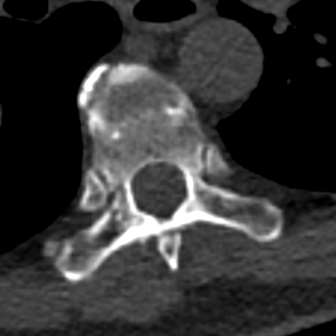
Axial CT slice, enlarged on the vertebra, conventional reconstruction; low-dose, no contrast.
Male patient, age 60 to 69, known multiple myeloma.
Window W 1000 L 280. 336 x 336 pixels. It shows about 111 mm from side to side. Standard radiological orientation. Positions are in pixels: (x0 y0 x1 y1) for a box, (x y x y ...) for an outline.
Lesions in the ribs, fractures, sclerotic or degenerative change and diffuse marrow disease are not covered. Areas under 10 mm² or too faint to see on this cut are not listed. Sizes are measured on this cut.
Region: thoracic spine.
The slice cuts parts of T6 and T7.
The vertebra's cross-section is at (56 95 280 279).
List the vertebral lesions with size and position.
No lytic lesion was outlined on this cut.